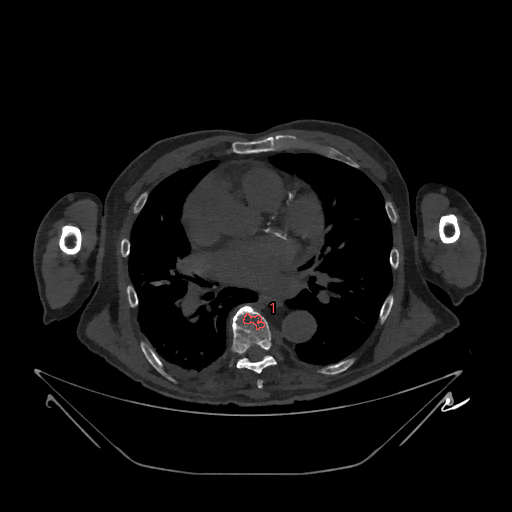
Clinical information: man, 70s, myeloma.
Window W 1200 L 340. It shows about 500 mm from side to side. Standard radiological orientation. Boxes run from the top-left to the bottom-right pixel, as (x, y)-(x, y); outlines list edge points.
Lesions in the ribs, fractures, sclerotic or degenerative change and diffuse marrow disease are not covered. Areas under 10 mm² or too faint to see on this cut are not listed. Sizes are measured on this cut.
Transverse CT image of the body, monoenergetic 40 keV image; unenhanced low-dose dual-energy scan.
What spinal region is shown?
Thoracic spine.
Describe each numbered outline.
1. Osteolytic lesion, 20 x 12 mm, at (244, 314)-(263, 328).